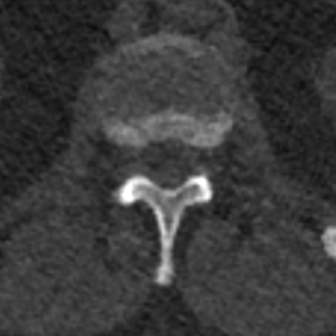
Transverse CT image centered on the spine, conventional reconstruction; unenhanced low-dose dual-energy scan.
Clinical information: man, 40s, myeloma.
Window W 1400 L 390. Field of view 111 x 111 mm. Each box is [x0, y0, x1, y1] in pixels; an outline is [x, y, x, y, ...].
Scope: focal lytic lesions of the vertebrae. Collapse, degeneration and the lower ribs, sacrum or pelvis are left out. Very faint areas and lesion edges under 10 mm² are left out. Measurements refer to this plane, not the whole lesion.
Region: lumbar spine.
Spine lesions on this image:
No lytic lesion is recorded on this cut.